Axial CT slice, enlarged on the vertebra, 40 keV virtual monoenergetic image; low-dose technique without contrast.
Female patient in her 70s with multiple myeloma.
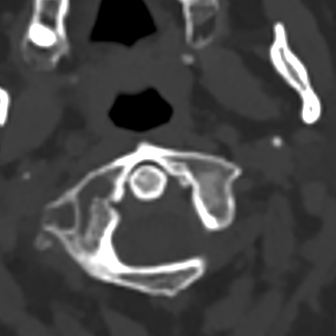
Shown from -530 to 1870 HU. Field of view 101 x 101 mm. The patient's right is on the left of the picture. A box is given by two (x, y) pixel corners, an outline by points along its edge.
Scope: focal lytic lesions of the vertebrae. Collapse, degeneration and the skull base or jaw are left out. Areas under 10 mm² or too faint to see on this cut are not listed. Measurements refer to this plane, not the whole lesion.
Levels in the slice: C1 and C2.
Vertebra: (36, 143)-(240, 295).
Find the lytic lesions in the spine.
18 x 7 mm osteolytic lesion, outline (101, 175) (110, 183) (110, 189) (104, 196) (95, 195) (91, 199) (87, 208) (87, 222) (84, 231) (81, 231) (80, 195) (92, 179).
Summary: one osteolytic lesion.